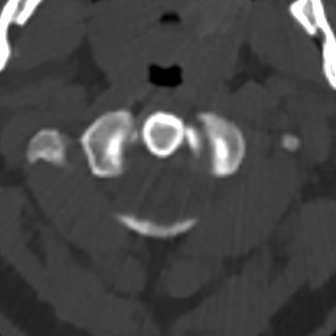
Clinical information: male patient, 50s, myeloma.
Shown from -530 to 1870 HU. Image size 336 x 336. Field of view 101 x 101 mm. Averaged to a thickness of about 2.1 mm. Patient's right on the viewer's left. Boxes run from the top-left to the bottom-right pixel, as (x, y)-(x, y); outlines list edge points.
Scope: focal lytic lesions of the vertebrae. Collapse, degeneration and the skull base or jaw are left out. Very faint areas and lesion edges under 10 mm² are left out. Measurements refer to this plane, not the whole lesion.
Axial CT of the spine, zoomed in, monoenergetic 40 keV image; low-dose, no contrast.
Levels in the slice: C1 and C2.
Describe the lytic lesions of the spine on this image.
No lytic lesion was outlined on this cut.